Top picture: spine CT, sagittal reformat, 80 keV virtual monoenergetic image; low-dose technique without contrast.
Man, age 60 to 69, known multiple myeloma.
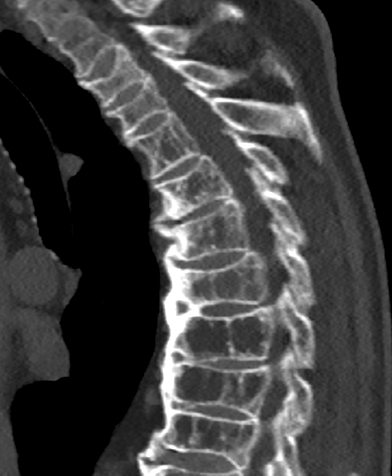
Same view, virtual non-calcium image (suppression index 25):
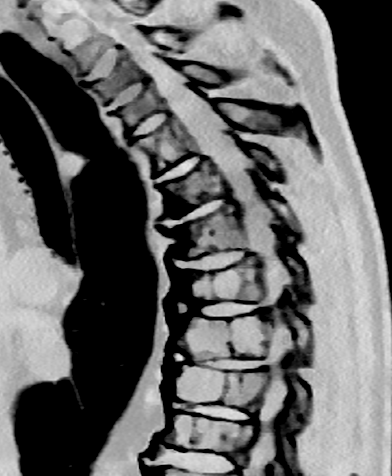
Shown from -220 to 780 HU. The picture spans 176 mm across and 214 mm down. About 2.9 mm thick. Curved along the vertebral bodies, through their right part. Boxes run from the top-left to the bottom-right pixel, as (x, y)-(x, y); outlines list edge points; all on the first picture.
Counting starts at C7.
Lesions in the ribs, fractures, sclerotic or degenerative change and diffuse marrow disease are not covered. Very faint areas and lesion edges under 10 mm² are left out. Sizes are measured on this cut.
Vertebrae in view: C7 to T11.
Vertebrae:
C7: (27, 0)-(73, 41)
T1: (57, 0)-(162, 76)
T2: (81, 8)-(242, 106)
T3: (108, 55)-(292, 137)
T4: (129, 85)-(323, 178)
T5: (155, 133)-(288, 219)
T6: (155, 171)-(306, 259)
T7: (163, 225)-(314, 307)
T8: (163, 285)-(314, 366)
T9: (159, 349)-(312, 430)
T10: (142, 402)-(303, 475)
T11: (138, 455)-(275, 475)
Spine lesions on this image:
[{"label": "osteolytic lesion", "size": "0.5 x 0.3 cm", "location": "(57, 5)-(67, 12)"},
{"label": "osteolytic lesion", "size": "0.9 x 0.4 cm", "location": "(66, 35)-(82, 48)"},
{"label": "osteolytic lesion", "size": "0.5 x 0.4 cm", "location": "(126, 113)-(134, 122)"},
{"label": "osteolytic lesion", "size": "0.5 x 0.3 cm", "location": "(144, 93)-(153, 102)"},
{"label": "osteolytic lesion", "size": "1.4 x 0.7 cm", "location": "(161, 128)-(176, 159)"},
{"label": "osteolytic lesion", "size": "1.0 x 0.7 cm", "location": "(187, 175)-(202, 196)"},
{"label": "osteolytic lesion", "size": "1.0 x 0.5 cm", "location": "(213, 217)-(223, 238)"},
{"label": "osteolytic lesion", "size": "2.9 x 1.2 cm", "location": "(193, 268)-(253, 297)"},
{"label": "osteolytic lesion", "size": "3.4 x 1.7 cm", "location": "outline (248, 317) (256, 317) (260, 323) (259, 330) (263, 337) (258, 344) (261, 351) (257, 354) (248, 349) (240, 351) (231, 340) (225, 342) (227, 355) (209, 350) (193, 351) (187, 340) (187, 333) (197, 326) (198, 320) (205, 320) (210, 326) (216, 321) (223, 321) (227, 334) (231, 336) (233, 321)"},
{"label": "osteolytic lesion", "size": "2.2 x 1.5 cm", "location": "seen as 3 separate areas, of which the first was measured, outline (186, 366) (200, 368) (207, 373) (217, 372) (223, 375) (221, 391) (215, 400) (196, 401) (179, 396) (182, 390) (178, 382), outline (246, 375) (262, 377) (264, 382) (248, 401) (237, 402) (235, 398) (240, 398) (246, 393) (244, 386) (244, 377) and (230, 376)-(236, 390)"},
{"label": "osteolytic lesion", "size": "1.8 x 1.2 cm", "location": "seen as 4 separate areas, of which the first was measured, (198, 418)-(229, 449), (176, 416)-(191, 446), (240, 427)-(251, 442) and (229, 428)-(238, 436)"},
{"label": "osteolytic lesion", "size": "partly visible", "location": "(168, 472)-(184, 475)"}]